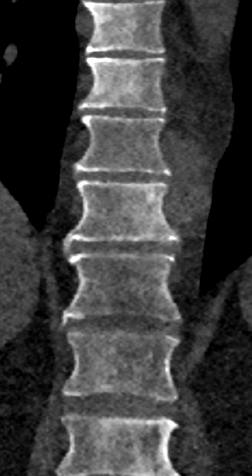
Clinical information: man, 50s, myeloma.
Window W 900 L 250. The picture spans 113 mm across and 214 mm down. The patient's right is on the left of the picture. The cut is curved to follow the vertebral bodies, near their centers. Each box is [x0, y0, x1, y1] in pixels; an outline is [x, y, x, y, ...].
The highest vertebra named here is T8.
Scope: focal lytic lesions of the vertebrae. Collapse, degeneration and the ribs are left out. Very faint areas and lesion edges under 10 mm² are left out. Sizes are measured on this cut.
Coronal CT reformat of the spine, conventional reconstruction; low-dose technique without contrast.
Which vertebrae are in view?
Levels shown: T8 to L2.
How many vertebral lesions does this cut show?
Two focal osteolytic lesions.
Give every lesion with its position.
- Focal osteolytic lesion, 20 x 8 mm, at [111, 297, 155, 313].
- Focal osteolytic lesion, 11 x 7 mm, at [141, 426, 159, 448].